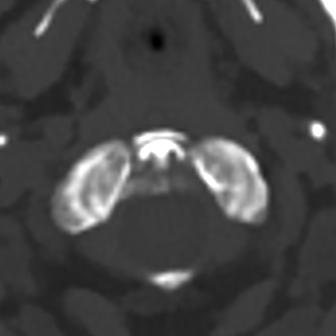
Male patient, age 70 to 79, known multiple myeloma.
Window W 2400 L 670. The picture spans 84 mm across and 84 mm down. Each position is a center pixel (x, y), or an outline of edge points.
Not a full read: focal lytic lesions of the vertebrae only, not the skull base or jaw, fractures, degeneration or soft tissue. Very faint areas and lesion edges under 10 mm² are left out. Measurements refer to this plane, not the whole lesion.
Spine CT, axial close-up, virtual monoenergetic reconstruction at 40 keV; non-contrast, dual-layer spectral CT.
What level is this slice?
Level: C1.
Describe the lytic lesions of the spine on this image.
No lytic lesion was outlined on this cut.